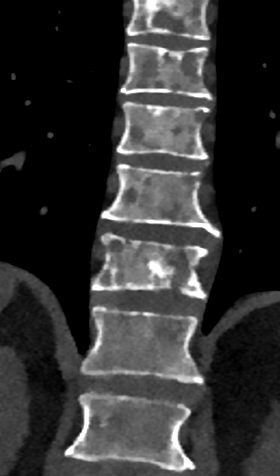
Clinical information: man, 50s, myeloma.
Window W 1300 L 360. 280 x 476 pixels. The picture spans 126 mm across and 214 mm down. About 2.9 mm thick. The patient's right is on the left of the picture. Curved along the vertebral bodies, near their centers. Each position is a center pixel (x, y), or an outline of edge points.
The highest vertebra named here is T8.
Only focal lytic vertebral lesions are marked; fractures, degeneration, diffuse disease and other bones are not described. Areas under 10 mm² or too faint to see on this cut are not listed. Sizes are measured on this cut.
Coronal CT reformat of the spine, monoenergetic 40 keV image; non-contrast, dual-layer spectral CT.
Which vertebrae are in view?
Vertebrae in view: T8 to L2.
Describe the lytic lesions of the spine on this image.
- Focal lytic lesion, 16 x 10 mm, seen as 2 separate areas, of which the first was measured, center (169, 19) and center (141, 23).
- Focal lytic lesion, 15 x 9 mm, seen as 2 separate areas, of which the first was measured, center (190, 67) and center (147, 70).
- Focal lytic lesion, 8 x 6 mm, seen as 2 separate areas, of which the first was measured, center (137, 134) and center (199, 115).
- Focal lytic lesion, 5 x 4 mm, at center (189, 147).
- Focal lytic lesion, 7 x 5 mm, at center (130, 195).
- Focal lytic lesion, 7 x 4 mm, at center (168, 215).
- Focal lytic lesion, 6 x 3 mm, at center (188, 179).
- Focal lytic lesion, 6 x 5 mm, at center (107, 276).
- Focal lytic lesion, 7 x 5 mm, at center (115, 245).
- Focal lytic lesion, 16 x 12 mm, at center (177, 265).
- Focal lytic lesion, 10 x 7 mm, seen as 2 separate areas, of which the first was measured, center (116, 421) and center (95, 422).